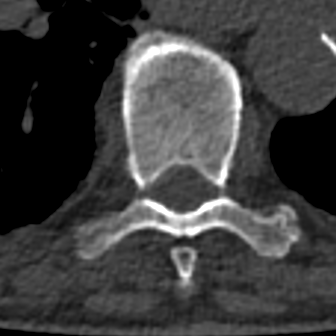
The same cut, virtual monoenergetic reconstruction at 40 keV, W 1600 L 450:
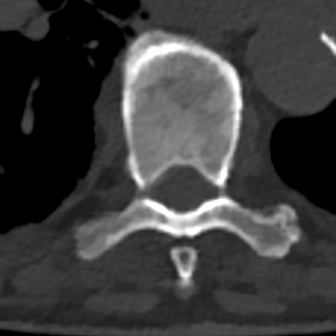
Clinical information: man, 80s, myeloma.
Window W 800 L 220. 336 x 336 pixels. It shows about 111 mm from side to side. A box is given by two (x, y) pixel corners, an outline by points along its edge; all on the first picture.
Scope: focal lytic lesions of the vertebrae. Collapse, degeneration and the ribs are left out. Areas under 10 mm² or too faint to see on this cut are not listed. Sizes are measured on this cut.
Top picture: axial CT of the spine, zoomed in, standard (polyenergetic) image; low-dose technique without contrast.
Thoracic spine.
Levels in the slice: T7 and T8.
The vertebra's cross-section is at (79, 34)-(288, 258).
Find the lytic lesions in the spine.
No lytic lesion was outlined on this cut.